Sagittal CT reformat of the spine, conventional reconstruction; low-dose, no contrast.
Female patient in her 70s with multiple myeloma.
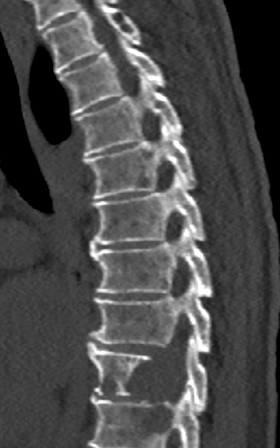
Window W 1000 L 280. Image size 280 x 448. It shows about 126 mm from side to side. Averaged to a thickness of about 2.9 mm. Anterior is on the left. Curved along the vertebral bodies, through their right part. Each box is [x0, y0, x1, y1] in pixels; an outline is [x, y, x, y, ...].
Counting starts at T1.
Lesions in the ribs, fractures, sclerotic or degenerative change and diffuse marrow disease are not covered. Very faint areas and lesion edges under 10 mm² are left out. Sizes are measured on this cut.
Levels shown: T1 to T10.
Vertebrae:
T1: [27, 0, 117, 28]; T2: [42, 0, 140, 73]; T3: [60, 38, 164, 113]; T4: [77, 77, 182, 155]; T5: [86, 122, 193, 197]; T6: [94, 169, 204, 244]; T7: [90, 223, 210, 294]; T8: [92, 280, 210, 351]; T9: [88, 336, 207, 411]; T10: [89, 389, 200, 447]
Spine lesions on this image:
9 mm focal osteolytic lesion, at [114, 13, 128, 30].
6 mm focal osteolytic lesion, at [138, 174, 148, 186].
6 mm focal osteolytic lesion, at [109, 217, 118, 227].
6 mm focal osteolytic lesion, at [118, 310, 126, 322].
6 mm focal osteolytic lesion, at [149, 325, 158, 334].
32 mm focal osteolytic lesion, in 2 parts (size of the first), outline [155, 355, 183, 355, 186, 375, 184, 379, 182, 381, 156, 380, 149, 383, 145, 388, 146, 391, 142, 393, 128, 391, 125, 384, 130, 377, 115, 373, 130, 373, 141, 362, 151, 361] and [101, 373, 115, 397].
18 mm focal osteolytic lesion, at [131, 406, 169, 437].